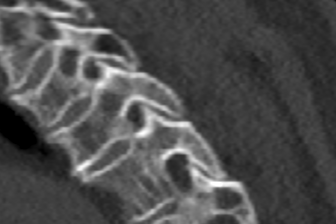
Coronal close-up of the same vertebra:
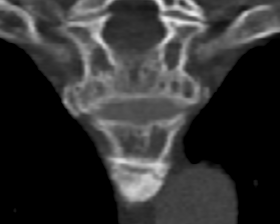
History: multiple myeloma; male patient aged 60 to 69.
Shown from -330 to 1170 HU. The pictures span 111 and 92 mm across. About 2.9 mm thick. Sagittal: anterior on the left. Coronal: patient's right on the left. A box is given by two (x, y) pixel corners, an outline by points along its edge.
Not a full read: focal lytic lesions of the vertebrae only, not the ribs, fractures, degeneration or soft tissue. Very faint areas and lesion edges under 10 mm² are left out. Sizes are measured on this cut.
Two enlarged CT reformats of a vertebra, sagittal then coronal, conventional image; low-dose, no contrast.
Region: thoracic spine.
The pictures are centered on T3. Neighbors in view: T1, T2, T4 and T5.
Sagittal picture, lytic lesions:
0.9 x 0.5 cm osteolytic lesion, at (3, 20)-(19, 44). 1.3 x 0.7 cm osteolytic lesion, outline (50, 82) (54, 82) (58, 89) (64, 91) (75, 89) (76, 91) (70, 93) (61, 104) (54, 101) (42, 104) (39, 100) (47, 92) (47, 85). 0.8 x 0.6 cm osteolytic lesion, in 2 parts (size of the first), (97, 34)-(120, 52) and (62, 51)-(76, 71). Osteolytic lesion, 2.2 x 1.0 cm, outline (107, 92) (120, 96) (120, 103) (111, 122) (103, 129) (105, 140) (98, 143) (93, 151) (85, 150) (80, 140) (74, 136) (74, 132) (83, 122) (93, 123) (103, 120) (100, 108).
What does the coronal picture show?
Osteolytic lesion, 0.7 x 0.5 cm, at (91, 49)-(107, 68). 0.7 x 0.4 cm osteolytic lesion, at (165, 43)-(178, 64). 1.5 x 0.8 cm osteolytic lesion, at (120, 131)-(164, 157).
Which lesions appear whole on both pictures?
The lesion at (74, 92)-(121, 151) (sagittal) is the one at (120, 131)-(164, 157) (coronal).